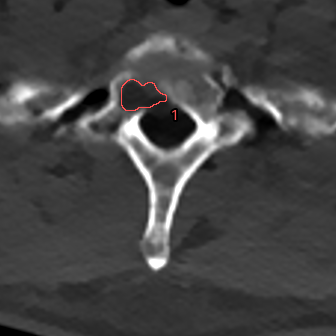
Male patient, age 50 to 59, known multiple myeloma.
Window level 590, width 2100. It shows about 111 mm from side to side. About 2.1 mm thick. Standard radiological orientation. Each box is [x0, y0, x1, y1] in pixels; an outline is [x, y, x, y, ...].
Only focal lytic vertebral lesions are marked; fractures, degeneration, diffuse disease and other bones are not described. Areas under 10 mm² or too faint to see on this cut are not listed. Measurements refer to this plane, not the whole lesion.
Spine CT, axial close-up, 40 keV virtual monoenergetic image; non-contrast, dual-layer spectral CT.
The slice lies in the cervical and thoracic spine.
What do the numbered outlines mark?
1. Lytic lesion, 15 x 10 mm, at [122, 80, 165, 109].